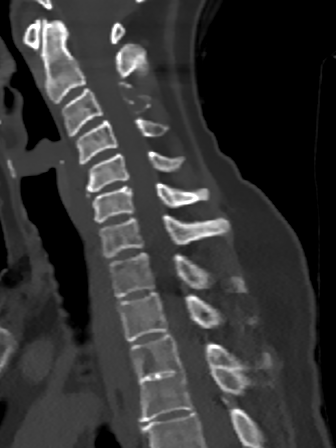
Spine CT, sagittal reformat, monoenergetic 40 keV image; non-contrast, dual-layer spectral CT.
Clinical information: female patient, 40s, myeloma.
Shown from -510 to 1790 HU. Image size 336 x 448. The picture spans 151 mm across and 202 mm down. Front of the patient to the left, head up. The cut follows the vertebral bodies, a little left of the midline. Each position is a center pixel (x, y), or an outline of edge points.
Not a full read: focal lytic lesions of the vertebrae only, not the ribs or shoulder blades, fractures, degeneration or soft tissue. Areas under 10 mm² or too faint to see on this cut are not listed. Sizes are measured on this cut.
Levels shown: C1 to T5.
Spine lesions on this image:
Focal osteolytic lesion, 6 x 5 mm, at center (56, 71). 6 x 3 mm focal osteolytic lesion, at center (91, 107). 5 x 3 mm focal osteolytic lesion, at center (117, 239). Focal osteolytic lesion, 5 x 2 mm, at center (133, 241). 11 x 5 mm focal osteolytic lesion, at center (148, 361). 6 x 3 mm focal osteolytic lesion, at center (173, 365).
Total: six focal osteolytic lesions. The largest measures 11 x 5 mm.